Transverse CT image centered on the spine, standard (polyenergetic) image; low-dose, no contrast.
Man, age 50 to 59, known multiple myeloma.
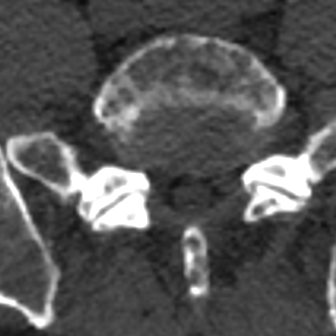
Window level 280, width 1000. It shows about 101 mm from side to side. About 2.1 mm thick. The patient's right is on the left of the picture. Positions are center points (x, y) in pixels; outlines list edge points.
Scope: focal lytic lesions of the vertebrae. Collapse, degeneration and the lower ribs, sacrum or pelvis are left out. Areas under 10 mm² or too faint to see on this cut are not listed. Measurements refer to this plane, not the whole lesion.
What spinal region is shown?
Region: lumbar spine.
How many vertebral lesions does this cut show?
Two osteolytic lesions.
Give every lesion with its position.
10 x 8 mm osteolytic lesion, at center (145, 74).
13 x 7 mm osteolytic lesion, in 2 parts (size of the first), center (212, 76) and center (239, 63).